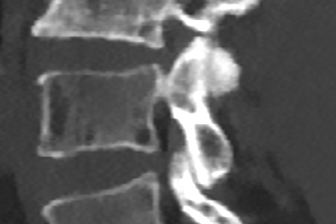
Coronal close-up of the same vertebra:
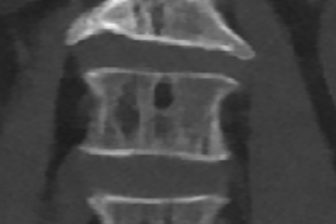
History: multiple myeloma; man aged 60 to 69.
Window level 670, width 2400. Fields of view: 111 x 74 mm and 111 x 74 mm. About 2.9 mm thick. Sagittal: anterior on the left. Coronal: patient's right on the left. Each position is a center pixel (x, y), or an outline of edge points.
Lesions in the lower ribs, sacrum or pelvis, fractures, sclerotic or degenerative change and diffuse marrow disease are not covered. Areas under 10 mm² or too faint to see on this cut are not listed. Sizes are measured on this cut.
Spine CT, one level in sagittal and coronal reformats, monoenergetic 40 keV image; unenhanced low-dose dual-energy scan.
Region: lumbar spine.
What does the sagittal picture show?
Partly shown focal lytic lesion, at center (193, 7). 16 x 6 mm focal lytic lesion, at center (59, 116). 6 x 5 mm focal lytic lesion, at center (142, 135).
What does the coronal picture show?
Focal lytic lesion, 10 x 5 mm, at center (157, 18). 8 x 4 mm focal lytic lesion, at center (109, 133). Focal lytic lesion, 15 x 8 mm, at center (126, 115). Focal lytic lesion, 9 x 6 mm, in 2 parts (size of the first), center (164, 95) and center (161, 126).
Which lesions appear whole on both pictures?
Sagittal center (59, 116) matches coronal center (126, 115); AP 6 mm, transverse 9 mm, craniocaudal 16 mm.